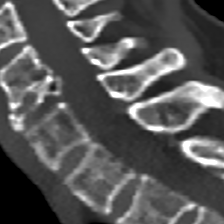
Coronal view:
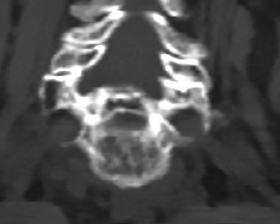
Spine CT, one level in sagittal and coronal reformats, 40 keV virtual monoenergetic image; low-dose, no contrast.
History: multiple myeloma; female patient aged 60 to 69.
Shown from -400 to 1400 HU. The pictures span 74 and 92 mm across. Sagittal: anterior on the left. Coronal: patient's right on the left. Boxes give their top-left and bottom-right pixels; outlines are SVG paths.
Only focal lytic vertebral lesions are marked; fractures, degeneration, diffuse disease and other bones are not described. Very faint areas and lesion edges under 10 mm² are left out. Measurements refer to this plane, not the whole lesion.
Cervical and thoracic spine.
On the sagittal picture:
- Lytic lesion, 1.5 x 1.0 cm, outline M60 112L69 116L73 130L79 135L69 143L61 142L54 156H51L47 152L48 144L43 140L40 130H45L56 141L59 138V121L56 117Z.
- Lytic lesion, 0.9 x 0.3 cm, at x1=151 y1=199 x2=175 y2=214.
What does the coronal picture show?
- Lytic lesion, 1.9 x 1.2 cm, outline M107 137L115 139L118 147L129 158L128 163L132 167L136 166L131 158L132 147L136 146L144 153L154 148L156 155L153 157L146 155L139 161L144 167L141 175L135 172L111 173L109 170L118 167L122 161L115 155L106 156L101 150L99 142Z.
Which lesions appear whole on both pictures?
The lesion at x1=40 y1=112 x2=79 y2=156 (sagittal) is the one at x1=99 y1=137 x2=156 y2=175 (coronal).